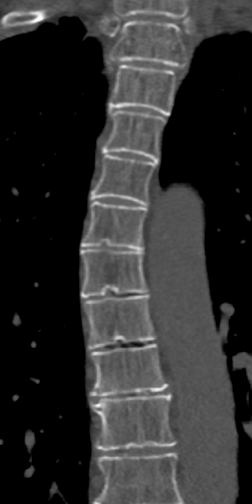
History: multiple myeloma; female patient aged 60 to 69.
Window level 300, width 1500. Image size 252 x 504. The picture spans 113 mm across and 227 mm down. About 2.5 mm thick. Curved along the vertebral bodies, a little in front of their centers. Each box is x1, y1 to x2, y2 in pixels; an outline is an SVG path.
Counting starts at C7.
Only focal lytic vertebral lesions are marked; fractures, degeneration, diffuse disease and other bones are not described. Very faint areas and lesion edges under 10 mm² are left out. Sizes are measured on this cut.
Coronal CT reformat of the spine, conventional reconstruction; non-contrast, dual-layer spectral CT.
The image shows C7 to T10.
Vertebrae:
C7: x1=112 y1=0 x2=187 y2=17
T1: x1=110 y1=21 x2=188 y2=66
T2: x1=109 y1=66 x2=175 y2=114
T3: x1=102 y1=111 x2=164 y2=158
T4: x1=91 y1=156 x2=154 y2=204
T5: x1=82 y1=203 x2=145 y2=251
T6: x1=82 y1=250 x2=145 y2=296
T7: x1=86 y1=296 x2=154 y2=346
T8: x1=91 y1=345 x2=166 y2=395
T9: x1=92 y1=396 x2=175 y2=449
T10: x1=93 y1=454 x2=182 y2=503
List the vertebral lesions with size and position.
- 8 by 4 mm lytic lesion, at x1=117 y1=44 x2=134 y2=54.
- 7 by 5 mm lytic lesion, at x1=170 y1=43 x2=181 y2=56.
- 8 by 5 mm lytic lesion, at x1=95 y1=226 x2=110 y2=237.
- 11 by 8 mm lytic lesion, at x1=103 y1=261 x2=120 y2=282.
- 11 by 5 mm lytic lesion, at x1=147 y1=418 x2=158 y2=439.
- 6 by 4 mm lytic lesion, at x1=161 y1=460 x2=170 y2=472.